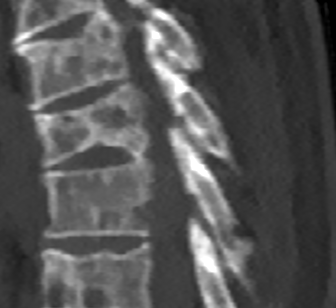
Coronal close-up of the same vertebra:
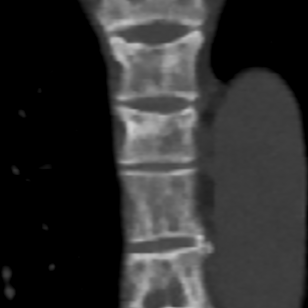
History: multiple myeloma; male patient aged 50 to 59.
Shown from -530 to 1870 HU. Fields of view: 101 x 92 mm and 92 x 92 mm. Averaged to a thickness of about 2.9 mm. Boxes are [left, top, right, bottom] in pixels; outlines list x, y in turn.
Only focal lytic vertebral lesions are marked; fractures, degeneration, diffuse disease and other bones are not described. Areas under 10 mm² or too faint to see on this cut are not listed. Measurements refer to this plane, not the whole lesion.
Two enlarged CT reformats of a vertebra, sagittal then coronal, 40 keV virtual monoenergetic image; non-contrast, dual-layer spectral CT.
Thoracic spine.
The pictures are centered on T6. Neighbors in view: T4, T5, T7 and T8.
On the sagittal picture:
Partly shown osteolytic lesion, outline [32, 0, 57, 0, 53, 16, 40, 11, 34, 23, 30, 25, 29, 15, 41, 6].
5 mm osteolytic lesion, at [67, 56, 82, 73].
7 mm osteolytic lesion, at [96, 61, 118, 69].
10 mm osteolytic lesion, outline [80, 128, 86, 132, 85, 137, 75, 136, 72, 149, 62, 151, 52, 135, 54, 130, 72, 134].
9 mm osteolytic lesion, at [100, 107, 128, 127].
6 mm osteolytic lesion, at [100, 212, 118, 227].
7 mm osteolytic lesion, at [132, 206, 151, 225].
Partly shown osteolytic lesion, in 2 parts, [41, 279, 63, 307] and [84, 286, 105, 307].
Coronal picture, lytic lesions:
14 mm osteolytic lesion, at [130, 49, 161, 90].
9 mm osteolytic lesion, at [159, 128, 182, 153].
Partly shown osteolytic lesion, at [143, 277, 181, 307].
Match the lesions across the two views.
The lesion at [52, 128, 86, 151] (sagittal) is the one at [159, 128, 182, 153] (coronal): 10 mm front to back, 7 mm side to side, 8 mm tall.